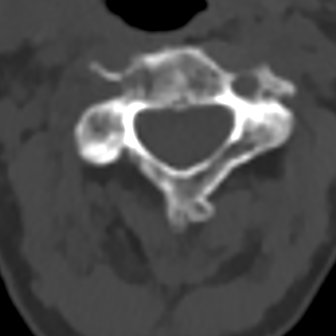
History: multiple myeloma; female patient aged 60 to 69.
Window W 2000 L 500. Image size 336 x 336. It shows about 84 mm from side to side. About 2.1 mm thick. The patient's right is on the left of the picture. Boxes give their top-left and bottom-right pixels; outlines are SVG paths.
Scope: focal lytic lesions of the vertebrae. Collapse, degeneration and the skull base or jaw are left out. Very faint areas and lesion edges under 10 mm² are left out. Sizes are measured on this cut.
Transverse CT image centered on the spine, virtual monoenergetic reconstruction at 40 keV; low-dose technique without contrast.
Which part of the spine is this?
The slice lies in the cervical spine.
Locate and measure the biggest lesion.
Osteolytic lesion, 12 mm, outline M165 61L170 63L153 81L149 93L146 94L139 85L130 87L126 83V78L134 70L154 69Z.
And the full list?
- Osteolytic lesion, 12 mm, outline M165 61L170 63L153 81L149 93L146 94L139 85L130 87L126 83V78L134 70L154 69Z.
- Osteolytic lesion, 5 mm, at x1=188 y1=69 x2=205 y2=88.